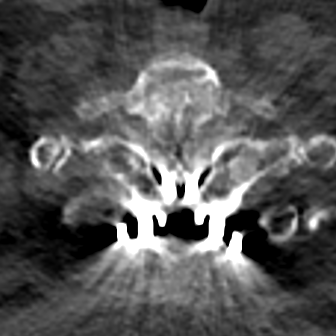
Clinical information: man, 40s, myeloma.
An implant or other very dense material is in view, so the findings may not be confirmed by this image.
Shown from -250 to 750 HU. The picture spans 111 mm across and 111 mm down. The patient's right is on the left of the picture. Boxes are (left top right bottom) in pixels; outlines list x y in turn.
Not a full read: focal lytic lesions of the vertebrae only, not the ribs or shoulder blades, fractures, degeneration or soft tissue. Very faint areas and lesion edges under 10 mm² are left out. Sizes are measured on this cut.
Spine CT, axial close-up, conventional reconstruction; low-dose, no contrast.
The slice lies in the cervical and thoracic spine.
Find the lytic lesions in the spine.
No lytic lesion is recorded on this cut.